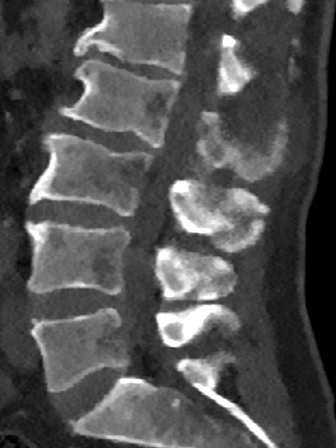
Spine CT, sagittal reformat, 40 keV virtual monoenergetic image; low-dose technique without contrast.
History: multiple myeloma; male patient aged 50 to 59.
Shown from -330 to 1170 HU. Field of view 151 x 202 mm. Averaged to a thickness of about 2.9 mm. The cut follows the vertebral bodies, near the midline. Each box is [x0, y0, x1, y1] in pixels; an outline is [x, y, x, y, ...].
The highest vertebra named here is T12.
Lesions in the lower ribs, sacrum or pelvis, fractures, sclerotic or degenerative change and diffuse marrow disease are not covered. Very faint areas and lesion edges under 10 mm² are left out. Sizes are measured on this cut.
Levels shown: T12 to L5.
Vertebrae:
T12: [232, 0, 302, 16]; L1: [74, 0, 250, 95]; L2: [60, 60, 285, 180]; L3: [30, 134, 267, 250]; L4: [26, 222, 234, 299]; L5: [30, 305, 239, 391]
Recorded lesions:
11 by 8 mm osteolytic lesion, at [93, 257, 110, 280].